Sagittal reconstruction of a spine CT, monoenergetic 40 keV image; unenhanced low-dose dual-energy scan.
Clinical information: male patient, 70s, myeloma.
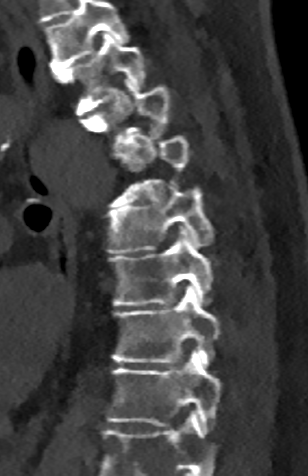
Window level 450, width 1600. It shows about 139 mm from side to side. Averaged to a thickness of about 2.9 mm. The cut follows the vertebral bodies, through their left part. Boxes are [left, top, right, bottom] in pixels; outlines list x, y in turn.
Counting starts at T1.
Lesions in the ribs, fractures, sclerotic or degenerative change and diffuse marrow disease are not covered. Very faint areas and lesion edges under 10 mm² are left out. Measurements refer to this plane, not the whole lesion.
Vertebrae in view: T1 to T10.
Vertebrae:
T1: [38, 0, 69, 20]; T2: [46, 0, 128, 71]; T3: [56, 35, 144, 114]; T4: [81, 82, 169, 149]; T5: [111, 137, 186, 205]; T6: [108, 188, 212, 251]; T7: [110, 229, 212, 304]; T8: [113, 286, 219, 364]; T9: [109, 351, 221, 431]; T10: [98, 414, 212, 475]
Findings:
| Finding | Size | Location |
|---|---|---|
| focal lytic lesion | 0.8 x 0.6 cm | [73, 27, 86, 43] |
| focal lytic lesion | 1.9 x 1.2 cm | [135, 258, 167, 298] |
| focal lytic lesion | 2.1 x 0.6 cm | [125, 344, 170, 357] |
| focal lytic lesion | partly visible | outline [191, 435, 199, 442, 197, 460, 178, 462, 173, 468, 173, 475, 148, 475, 142, 472, 137, 461, 126, 468, 124, 475, 117, 475, 113, 468, 116, 462, 109, 450, 109, 439, 112, 436, 121, 443, 122, 451, 126, 453, 131, 446, 131, 439, 162, 436, 166, 442, 177, 446] |